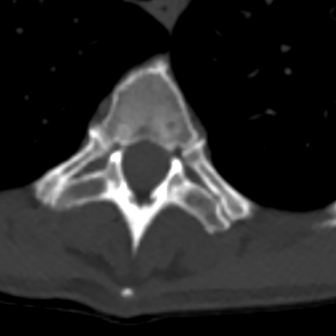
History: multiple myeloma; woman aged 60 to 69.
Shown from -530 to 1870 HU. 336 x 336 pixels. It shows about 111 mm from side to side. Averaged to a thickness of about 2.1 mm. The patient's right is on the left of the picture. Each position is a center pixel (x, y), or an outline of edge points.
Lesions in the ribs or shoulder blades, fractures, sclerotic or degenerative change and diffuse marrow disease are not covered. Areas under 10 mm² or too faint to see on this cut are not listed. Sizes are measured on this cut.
Transverse CT image centered on the spine, virtual monoenergetic reconstruction at 40 keV; non-contrast, dual-layer spectral CT.
Region: thoracic spine.
Recorded lesions:
No lytic lesion is recorded on this cut.